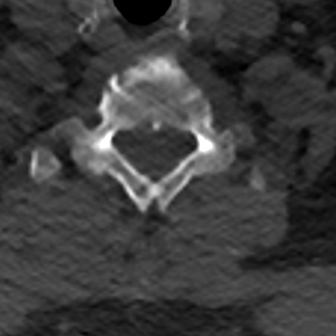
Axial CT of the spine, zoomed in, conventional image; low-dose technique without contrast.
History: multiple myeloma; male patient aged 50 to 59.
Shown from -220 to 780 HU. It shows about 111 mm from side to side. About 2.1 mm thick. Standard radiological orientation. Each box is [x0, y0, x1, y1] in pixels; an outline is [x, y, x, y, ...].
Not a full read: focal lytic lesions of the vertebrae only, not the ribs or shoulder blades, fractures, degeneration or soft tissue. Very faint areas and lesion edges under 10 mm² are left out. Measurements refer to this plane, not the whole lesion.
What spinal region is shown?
The slice lies in the cervical and thoracic spine.
Vertebra: [54, 78, 253, 211].
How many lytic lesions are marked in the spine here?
No lytic lesion is recorded on this cut.